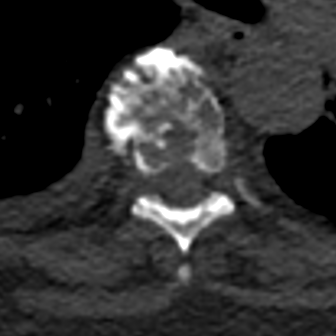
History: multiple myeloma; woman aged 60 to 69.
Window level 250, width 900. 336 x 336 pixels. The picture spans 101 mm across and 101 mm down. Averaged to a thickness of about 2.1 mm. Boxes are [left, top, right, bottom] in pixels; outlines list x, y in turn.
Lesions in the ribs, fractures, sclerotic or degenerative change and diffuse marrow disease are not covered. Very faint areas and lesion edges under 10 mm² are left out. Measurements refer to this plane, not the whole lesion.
Axial CT of the spine, zoomed in, standard (polyenergetic) image; non-contrast, dual-layer spectral CT.
The slice lies in the thoracic spine.
Vertebra: [107, 48, 233, 249].
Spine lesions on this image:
- 1.9 x 1.2 cm osteolytic lesion, at [137, 120, 197, 161].
- 0.8 x 0.5 cm osteolytic lesion, in 2 parts (size of the first), [198, 101, 217, 126] and [179, 82, 200, 99].